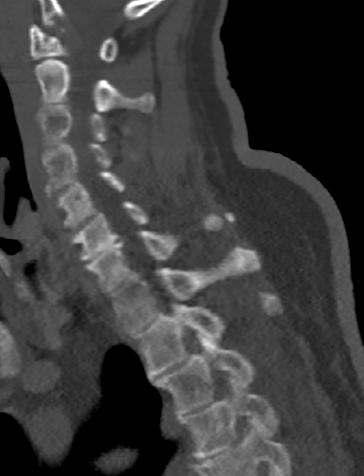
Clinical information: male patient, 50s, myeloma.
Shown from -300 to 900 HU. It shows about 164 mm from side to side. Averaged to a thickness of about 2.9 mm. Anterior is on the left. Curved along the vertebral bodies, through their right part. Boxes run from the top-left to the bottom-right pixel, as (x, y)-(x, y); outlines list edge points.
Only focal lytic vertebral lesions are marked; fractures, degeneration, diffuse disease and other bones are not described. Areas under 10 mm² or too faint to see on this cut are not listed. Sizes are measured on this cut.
Spine CT, sagittal reformat, monoenergetic 80 keV image; non-contrast, dual-layer spectral CT.
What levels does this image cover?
Levels shown: C1 to T5.
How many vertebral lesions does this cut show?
Four focal lytic lesions.
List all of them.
Focal lytic lesion, 0.9 x 0.5 cm, at (47, 117)-(65, 127).
Focal lytic lesion, 0.8 x 0.6 cm, at (125, 283)-(139, 295).
Focal lytic lesion, 0.9 x 0.5 cm, at (164, 334)-(176, 352).
Focal lytic lesion, 1.8 x 0.8 cm, at (172, 376)-(210, 393).